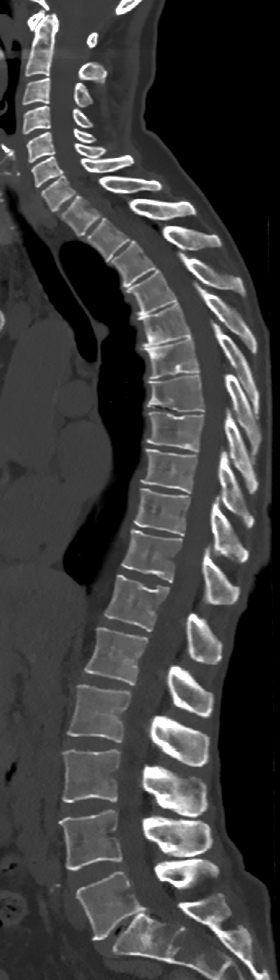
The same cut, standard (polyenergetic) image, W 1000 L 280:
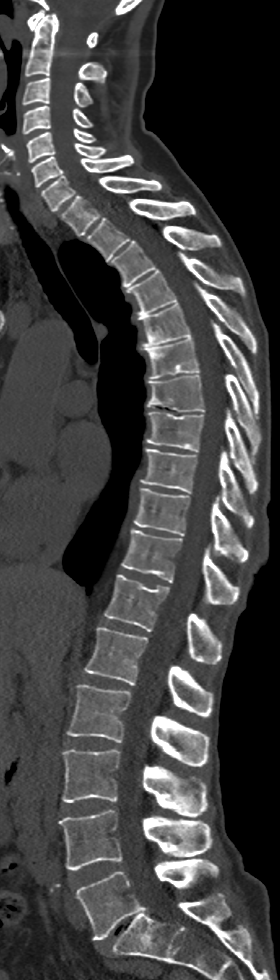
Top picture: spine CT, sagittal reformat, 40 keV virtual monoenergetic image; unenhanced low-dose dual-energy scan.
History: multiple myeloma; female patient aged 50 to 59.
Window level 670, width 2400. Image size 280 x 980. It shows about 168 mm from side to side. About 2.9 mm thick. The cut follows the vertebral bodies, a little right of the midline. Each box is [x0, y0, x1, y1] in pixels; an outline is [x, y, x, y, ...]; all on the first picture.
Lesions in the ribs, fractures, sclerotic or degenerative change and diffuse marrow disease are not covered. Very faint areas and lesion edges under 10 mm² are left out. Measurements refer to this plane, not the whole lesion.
Levels shown: C1 to L5.
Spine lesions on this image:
1.0 x 0.6 cm lytic lesion, at [163, 351, 174, 366]. 0.7 x 0.4 cm lytic lesion, at [157, 387, 164, 397]. Lytic lesion, 1.1 x 0.9 cm, at [160, 422, 175, 437]. Lytic lesion, 0.8 x 0.3 cm, at [156, 466, 169, 471]. 1.1 x 0.8 cm lytic lesion, at [144, 500, 161, 514]. 1.0 x 0.3 cm lytic lesion, at [147, 546, 153, 561]. Lytic lesion, 0.9 x 0.6 cm, at [73, 833, 83, 847].
Total: seven lytic lesions.